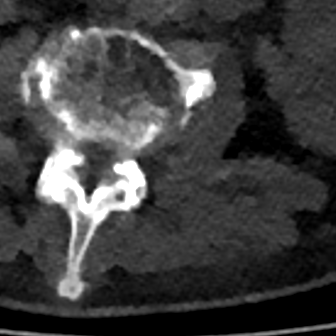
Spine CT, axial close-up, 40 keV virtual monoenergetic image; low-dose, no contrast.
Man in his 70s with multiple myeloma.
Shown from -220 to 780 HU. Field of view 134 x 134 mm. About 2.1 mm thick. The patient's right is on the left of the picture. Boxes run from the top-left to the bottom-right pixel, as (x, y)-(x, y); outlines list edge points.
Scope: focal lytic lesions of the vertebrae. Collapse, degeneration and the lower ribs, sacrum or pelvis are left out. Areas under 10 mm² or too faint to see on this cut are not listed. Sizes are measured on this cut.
The slice lies in the lumbar spine.
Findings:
Lytic lesion, 30 x 25 mm, seen as 3 separate areas, of which the first was measured, outline (133, 43) (156, 55) (171, 73) (169, 83) (173, 90) (170, 93) (170, 105) (158, 102) (164, 97) (163, 93) (148, 90) (127, 95) (116, 105) (102, 103) (101, 88) (106, 75) (112, 69) (130, 72) (142, 61) (133, 53), (107, 35)-(125, 63) and (84, 62)-(95, 77).